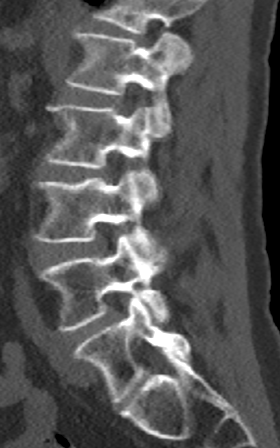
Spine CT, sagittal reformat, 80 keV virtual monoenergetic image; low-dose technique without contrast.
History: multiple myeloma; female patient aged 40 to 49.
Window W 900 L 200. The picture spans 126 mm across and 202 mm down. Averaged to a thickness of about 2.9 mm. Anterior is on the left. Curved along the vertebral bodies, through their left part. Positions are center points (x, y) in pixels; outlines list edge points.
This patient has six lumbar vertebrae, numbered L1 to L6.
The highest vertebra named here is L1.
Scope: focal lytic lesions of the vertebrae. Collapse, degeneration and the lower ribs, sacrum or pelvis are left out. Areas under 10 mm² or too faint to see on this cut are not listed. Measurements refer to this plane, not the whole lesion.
Vertebrae in view: L1 to L6.
Findings:
8 mm focal lytic lesion, seen as 2 separate areas, of which the first was measured, center (95, 135) and center (111, 134). Focal lytic lesion, 8 mm, at center (70, 208). Focal lytic lesion, 9 mm, at center (125, 369).
Summary: three focal lytic lesions.